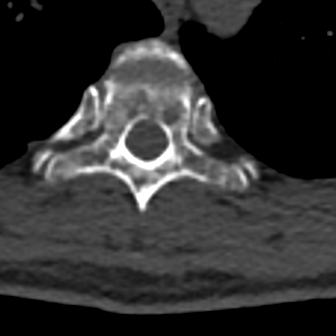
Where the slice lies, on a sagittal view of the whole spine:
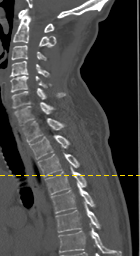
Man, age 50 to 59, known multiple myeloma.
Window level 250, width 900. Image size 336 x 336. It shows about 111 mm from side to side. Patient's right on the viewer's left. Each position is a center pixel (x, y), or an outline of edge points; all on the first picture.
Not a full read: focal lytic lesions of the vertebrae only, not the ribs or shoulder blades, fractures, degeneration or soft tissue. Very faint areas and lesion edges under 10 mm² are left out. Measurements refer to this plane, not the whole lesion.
First image: axial CT of the spine, zoomed in, standard (polyenergetic) image; low-dose, no contrast.
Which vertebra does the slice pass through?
Levels in the slice: T3 and T4.
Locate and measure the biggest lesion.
6 x 5 mm lytic lesion, at center (170, 115).